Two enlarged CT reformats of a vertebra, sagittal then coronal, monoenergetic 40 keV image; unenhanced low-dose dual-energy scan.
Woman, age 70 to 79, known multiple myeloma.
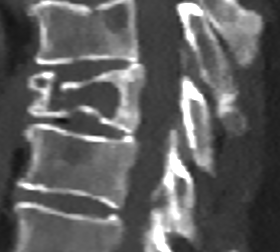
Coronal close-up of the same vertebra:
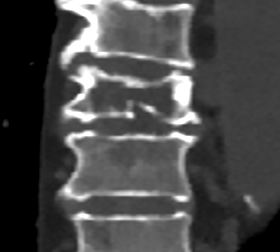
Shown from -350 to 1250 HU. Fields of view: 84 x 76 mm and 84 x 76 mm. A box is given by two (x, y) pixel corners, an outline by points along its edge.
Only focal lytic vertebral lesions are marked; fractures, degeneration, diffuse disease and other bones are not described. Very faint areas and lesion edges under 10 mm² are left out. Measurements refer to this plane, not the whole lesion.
Region: thoracic spine.
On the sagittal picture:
- 9 x 7 mm focal osteolytic lesion, outline (119, 4) (127, 7) (127, 25) (122, 33) (114, 33) (105, 24) (105, 13).
- 21 x 11 mm focal osteolytic lesion, outline (61, 78) (66, 80) (59, 83) (59, 92) (62, 94) (93, 82) (109, 82) (117, 89) (114, 115) (107, 117) (90, 105) (51, 109) (51, 90) (54, 82).
- 9 x 8 mm focal osteolytic lesion, outline (68, 136) (88, 143) (88, 152) (74, 165) (63, 157).
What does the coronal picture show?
26 x 10 mm focal osteolytic lesion, outline (98, 81) (121, 82) (128, 88) (166, 86) (168, 96) (174, 101) (174, 110) (166, 117) (163, 111) (141, 100) (139, 106) (151, 116) (137, 116) (130, 99) (126, 101) (123, 110) (105, 102) (102, 110) (95, 110) (94, 103) (88, 95) (91, 89) (97, 86).
12 x 8 mm focal osteolytic lesion, outline (138, 140) (158, 143) (158, 157) (153, 153) (150, 161) (146, 156) (146, 148) (143, 147) (142, 157) (127, 166) (126, 157) (120, 155) (120, 144) (125, 141) (128, 146) (131, 141).
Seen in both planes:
The lesion at (50, 78)-(117, 117) (sagittal) is the one at (88, 81)-(174, 117) (coronal): 20 mm front to back, 26 mm side to side, 12 mm tall.
The lesion at (63, 136)-(88, 165) (sagittal) is the one at (120, 140)-(158, 166) (coronal): 8 mm front to back, 12 mm side to side, 9 mm tall.